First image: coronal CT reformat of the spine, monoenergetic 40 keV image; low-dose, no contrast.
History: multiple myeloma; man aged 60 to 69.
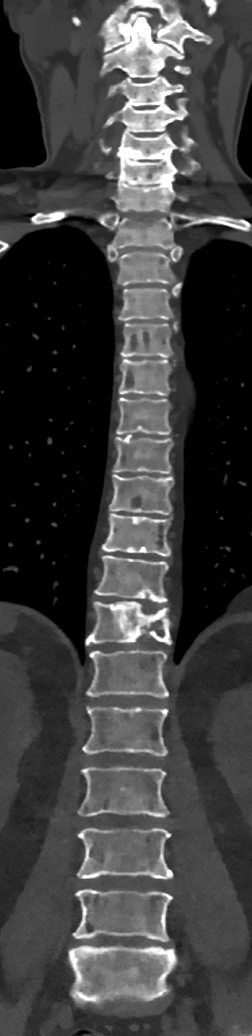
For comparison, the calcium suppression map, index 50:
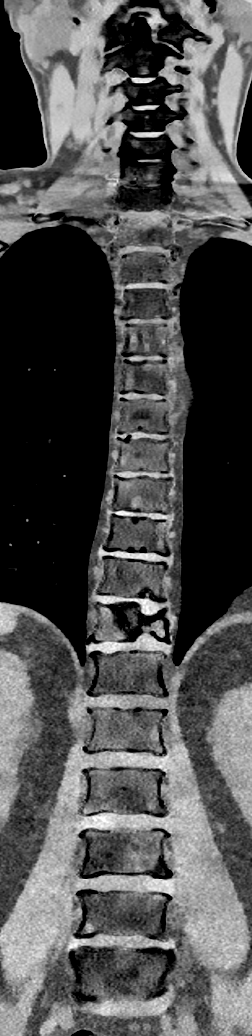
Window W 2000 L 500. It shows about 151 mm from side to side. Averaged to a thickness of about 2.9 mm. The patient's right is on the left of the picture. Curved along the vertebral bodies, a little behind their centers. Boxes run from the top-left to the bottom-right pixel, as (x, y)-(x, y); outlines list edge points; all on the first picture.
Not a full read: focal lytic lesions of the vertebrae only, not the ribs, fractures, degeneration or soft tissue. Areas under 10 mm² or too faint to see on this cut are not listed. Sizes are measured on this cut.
The image shows C1 to L5.
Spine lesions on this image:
- Focal osteolytic lesion, 10 mm, at (130, 334)-(137, 350).
- Focal osteolytic lesion, 8 mm, at (143, 331)-(150, 344).
- Focal osteolytic lesion, 10 mm, at (125, 372)-(134, 387).
- Focal osteolytic lesion, 5 mm, at (123, 414)-(129, 420).
- Focal osteolytic lesion, 9 mm, at (131, 495)-(141, 508).
- Focal osteolytic lesion, 14 mm, at (157, 523)-(163, 546).
- Focal osteolytic lesion, 9 mm, at (129, 612)-(137, 625).
- Focal osteolytic lesion, 10 mm, at (148, 620)-(163, 635).
- Focal osteolytic lesion, 9 mm, at (150, 726)-(158, 740).
- Focal osteolytic lesion, 6 mm, at (104, 800)-(108, 808).
- Focal osteolytic lesion, 4 mm, at (98, 855)-(103, 861).
- Focal osteolytic lesion, 6 mm, seen as 2 separate areas, of which the first was measured, (84, 895)-(89, 904) and (93, 895)-(98, 906).
- Focal osteolytic lesion, 7 mm, at (86, 922)-(93, 932).
- Focal osteolytic lesion, 8 mm, at (149, 896)-(161, 905).